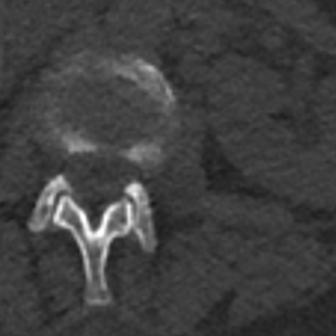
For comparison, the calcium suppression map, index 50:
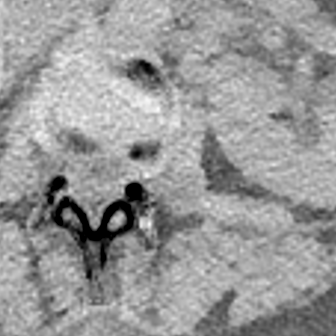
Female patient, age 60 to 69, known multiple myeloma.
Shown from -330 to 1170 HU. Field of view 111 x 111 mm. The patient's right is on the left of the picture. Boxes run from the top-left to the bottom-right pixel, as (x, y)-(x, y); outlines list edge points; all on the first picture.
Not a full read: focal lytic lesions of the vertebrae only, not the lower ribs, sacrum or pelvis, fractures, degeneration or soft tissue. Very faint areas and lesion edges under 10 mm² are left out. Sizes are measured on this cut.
Top picture: spine CT, axial close-up, conventional image; non-contrast, dual-layer spectral CT.
Region: lumbar spine.
Findings:
No lytic lesion was outlined on this cut.